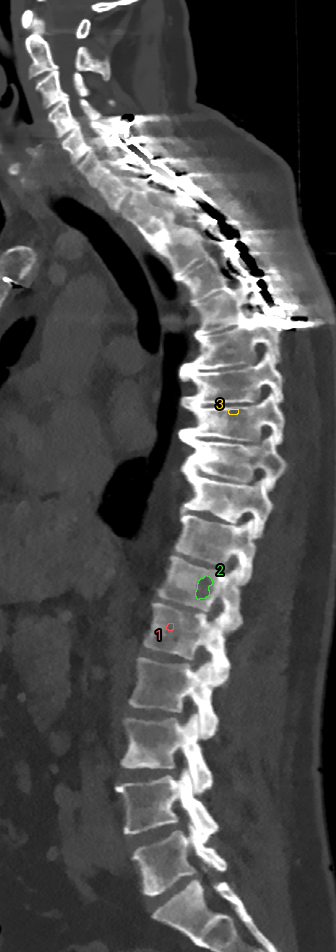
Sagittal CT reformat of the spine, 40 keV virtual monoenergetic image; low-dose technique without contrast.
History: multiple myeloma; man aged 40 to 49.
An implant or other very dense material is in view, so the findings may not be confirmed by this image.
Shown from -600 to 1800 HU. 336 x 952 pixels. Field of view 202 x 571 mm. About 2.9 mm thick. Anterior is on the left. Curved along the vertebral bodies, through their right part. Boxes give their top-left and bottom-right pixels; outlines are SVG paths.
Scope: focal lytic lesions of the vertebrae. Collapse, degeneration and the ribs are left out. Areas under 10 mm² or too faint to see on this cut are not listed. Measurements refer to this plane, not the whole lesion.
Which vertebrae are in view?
Vertebrae in view: C1 to L5.
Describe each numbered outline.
1. Focal osteolytic lesion, 4 x 3 mm, at x1=167 y1=624 x2=172 y2=629.
2. Focal osteolytic lesion, 14 x 8 mm, at x1=196 y1=576 x2=211 y2=598.
3. Focal osteolytic lesion, 5 x 2 mm, at x1=229 y1=410 x2=237 y2=413.